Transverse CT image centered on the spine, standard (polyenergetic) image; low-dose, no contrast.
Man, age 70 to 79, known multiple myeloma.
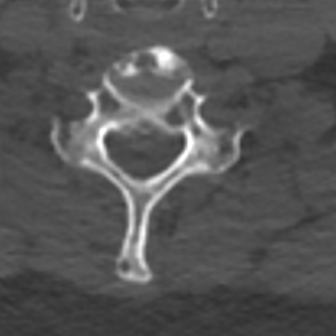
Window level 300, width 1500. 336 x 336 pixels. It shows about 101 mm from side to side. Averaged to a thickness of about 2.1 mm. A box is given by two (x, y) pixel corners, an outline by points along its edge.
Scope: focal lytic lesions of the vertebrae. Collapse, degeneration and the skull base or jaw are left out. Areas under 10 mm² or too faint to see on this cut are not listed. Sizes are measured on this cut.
The slice lies in the cervical spine.
The vertebra's cross-section is at (51, 74)-(245, 283).
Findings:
[{"label": "osteolytic lesion", "size": "0.6 x 0.4 cm", "location": "(136, 56)-(154, 68)"},
{"label": "osteolytic lesion", "size": "0.6 x 0.3 cm", "location": "(100, 92)-(117, 107)"},
{"label": "osteolytic lesion", "size": "0.5 x 0.5 cm", "location": "(165, 107)-(180, 124)"}]